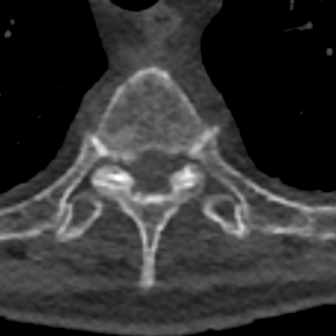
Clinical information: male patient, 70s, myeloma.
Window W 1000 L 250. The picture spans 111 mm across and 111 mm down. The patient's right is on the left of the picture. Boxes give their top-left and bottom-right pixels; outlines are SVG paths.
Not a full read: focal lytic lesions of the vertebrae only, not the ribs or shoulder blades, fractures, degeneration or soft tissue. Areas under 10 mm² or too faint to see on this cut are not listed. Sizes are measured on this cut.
Axial CT of the spine, zoomed in, conventional image; unenhanced low-dose dual-energy scan.
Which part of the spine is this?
The slice lies in the thoracic spine.
The slice cuts parts of T3 and T4.
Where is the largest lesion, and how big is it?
No lytic lesion is recorded on this cut.